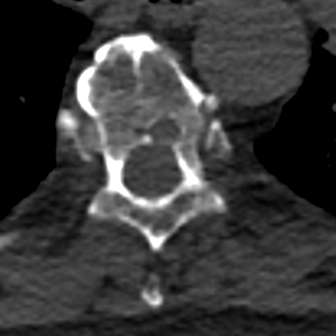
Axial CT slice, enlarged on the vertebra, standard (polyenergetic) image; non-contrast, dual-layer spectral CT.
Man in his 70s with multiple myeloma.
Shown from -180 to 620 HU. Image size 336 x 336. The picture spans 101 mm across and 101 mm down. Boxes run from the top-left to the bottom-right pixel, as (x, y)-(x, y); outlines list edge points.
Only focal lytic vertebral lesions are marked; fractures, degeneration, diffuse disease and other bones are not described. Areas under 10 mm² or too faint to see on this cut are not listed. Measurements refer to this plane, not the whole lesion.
The slice lies in the thoracic spine.
The slice cuts parts of T5 and T6.
Findings:
Focal osteolytic lesion, 12 by 10 mm, at (99, 57)-(135, 92); attenuation near 50 HU. Focal osteolytic lesion, 12 by 6 mm, at (137, 119)-(178, 140); attenuation near 30 HU.
Total: two focal osteolytic lesions.